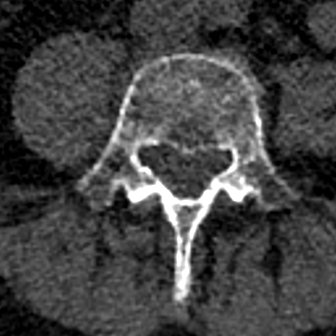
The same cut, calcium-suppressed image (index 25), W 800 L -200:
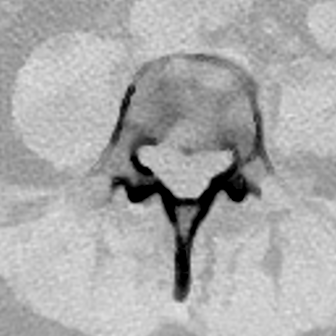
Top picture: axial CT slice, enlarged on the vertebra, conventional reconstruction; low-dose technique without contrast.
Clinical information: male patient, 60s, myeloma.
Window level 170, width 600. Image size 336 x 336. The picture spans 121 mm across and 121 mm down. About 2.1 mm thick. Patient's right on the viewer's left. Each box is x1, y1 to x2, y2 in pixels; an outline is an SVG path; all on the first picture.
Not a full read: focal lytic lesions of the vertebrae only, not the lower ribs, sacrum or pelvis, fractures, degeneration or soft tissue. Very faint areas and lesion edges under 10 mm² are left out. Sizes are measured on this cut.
Lumbar spine.
Spine lesions on this image:
18 x 10 mm osteolytic lesion, at x1=167 y1=118 x2=215 y2=145.